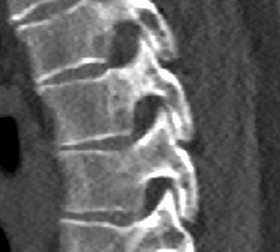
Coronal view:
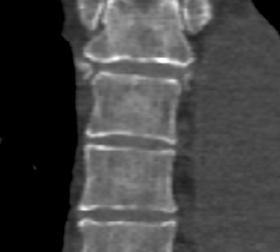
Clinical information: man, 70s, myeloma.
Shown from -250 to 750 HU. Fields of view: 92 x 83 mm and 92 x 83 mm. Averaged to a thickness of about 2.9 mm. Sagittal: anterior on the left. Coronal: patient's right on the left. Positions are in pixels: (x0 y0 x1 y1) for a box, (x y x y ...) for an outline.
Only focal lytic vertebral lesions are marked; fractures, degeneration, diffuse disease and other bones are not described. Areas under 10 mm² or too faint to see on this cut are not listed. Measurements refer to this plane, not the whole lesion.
Sagittal and coronal CT close-ups of one vertebra, standard (polyenergetic) image; low-dose, no contrast.
The pictures show the thoracic spine.
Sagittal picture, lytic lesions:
- Lytic lesion, 0.6 x 0.4 cm, at (81 101 94 119).
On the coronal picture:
- Lytic lesion, 0.6 x 0.2 cm, at (161 100 168 119).
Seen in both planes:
The lesion at (81 101 94 119) (sagittal) is the one at (161 100 168 119) (coronal): 4 mm front to back, 2 mm side to side, 6 mm tall.